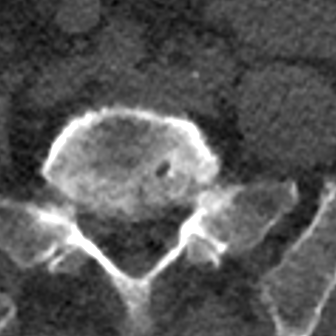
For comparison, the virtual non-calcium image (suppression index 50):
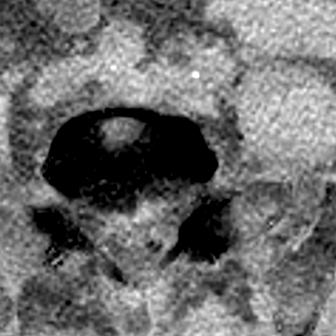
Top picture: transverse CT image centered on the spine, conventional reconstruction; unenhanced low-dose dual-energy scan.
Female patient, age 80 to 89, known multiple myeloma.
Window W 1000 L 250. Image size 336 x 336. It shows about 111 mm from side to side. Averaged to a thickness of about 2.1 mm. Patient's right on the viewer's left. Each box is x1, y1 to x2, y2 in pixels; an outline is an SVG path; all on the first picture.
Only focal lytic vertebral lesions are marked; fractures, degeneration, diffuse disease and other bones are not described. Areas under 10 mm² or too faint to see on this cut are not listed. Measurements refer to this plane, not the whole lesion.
Region: lumbar spine.
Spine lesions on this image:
No lytic lesion was outlined on this cut.